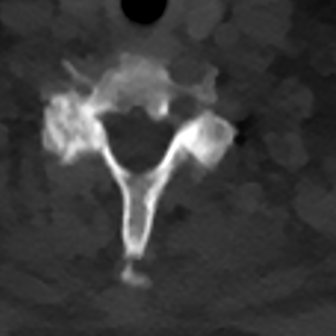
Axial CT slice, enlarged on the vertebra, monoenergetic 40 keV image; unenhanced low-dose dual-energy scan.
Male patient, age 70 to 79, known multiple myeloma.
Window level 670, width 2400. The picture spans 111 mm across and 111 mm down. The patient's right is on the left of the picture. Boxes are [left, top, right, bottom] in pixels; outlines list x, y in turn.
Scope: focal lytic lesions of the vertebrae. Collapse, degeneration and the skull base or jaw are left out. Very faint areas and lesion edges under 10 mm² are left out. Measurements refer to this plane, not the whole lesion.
Cervical spine.
Recorded lesions:
No focal lytic lesion is marked on this image.